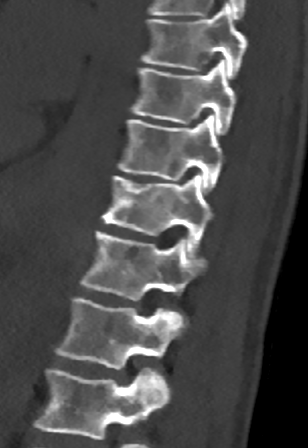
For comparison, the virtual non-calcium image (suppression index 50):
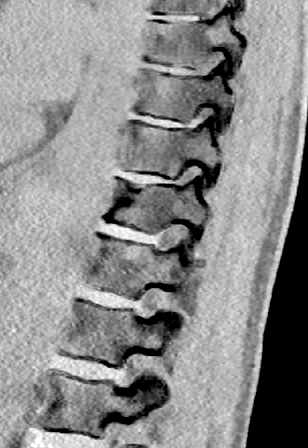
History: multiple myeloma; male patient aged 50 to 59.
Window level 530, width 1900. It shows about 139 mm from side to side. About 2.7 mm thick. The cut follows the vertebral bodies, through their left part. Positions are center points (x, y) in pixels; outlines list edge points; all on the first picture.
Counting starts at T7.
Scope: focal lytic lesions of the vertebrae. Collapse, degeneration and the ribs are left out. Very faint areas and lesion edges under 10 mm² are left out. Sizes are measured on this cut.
First image: sagittal CT reformat of the spine, 40 keV virtual monoenergetic image; low-dose technique without contrast.
Levels shown: T7 to L2.
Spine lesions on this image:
6 mm osteolytic lesion, at center (203, 56). 12 mm osteolytic lesion, at center (167, 83). Osteolytic lesion, 7 mm, at center (173, 167). Osteolytic lesion, 6 mm, at center (132, 251). Osteolytic lesion, 5 mm, at center (108, 327).
Summary: five osteolytic lesions. Largest: 12 mm.